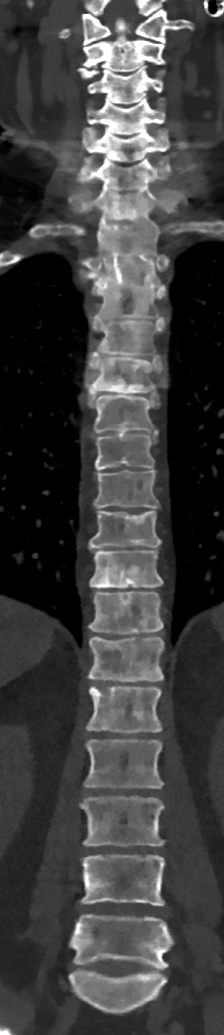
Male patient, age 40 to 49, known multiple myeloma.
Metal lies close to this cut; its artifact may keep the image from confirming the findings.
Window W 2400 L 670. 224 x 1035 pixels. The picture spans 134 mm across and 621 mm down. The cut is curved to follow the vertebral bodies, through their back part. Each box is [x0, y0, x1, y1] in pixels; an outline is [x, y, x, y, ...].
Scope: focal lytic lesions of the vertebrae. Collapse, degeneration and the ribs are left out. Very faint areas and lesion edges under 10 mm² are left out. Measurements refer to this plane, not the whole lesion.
Coronal reconstruction of a spine CT, virtual monoenergetic reconstruction at 40 keV; low-dose, no contrast.
Levels shown: C1 to L5.
Levels:
C1: [59, 9, 194, 44]; C2: [83, 22, 164, 71]; C3: [79, 65, 163, 104]; C4: [87, 97, 165, 134]; C5: [83, 128, 169, 161]; C6: [79, 157, 169, 190]; C7: [69, 186, 181, 218]; T1: [97, 216, 158, 261]; T2: [97, 254, 158, 300]; T3: [100, 289, 158, 318]; T4: [99, 321, 155, 355]; T5: [94, 357, 153, 392]; T6: [94, 395, 153, 432]; T7: [96, 434, 155, 469]; T8: [94, 471, 158, 507]; T9: [89, 512, 161, 547]; T10: [89, 551, 161, 587]; T11: [89, 592, 163, 633]; T12: [89, 637, 163, 680]; L1: [86, 686, 161, 732]; L2: [84, 739, 163, 788]; L3: [81, 798, 164, 844]; L4: [81, 855, 164, 905]; L5: [70, 914, 172, 968]
Findings:
| Finding | Size | Location |
|---|---|---|
| lytic lesion | 6 by 4 mm | [124, 148, 134, 154] |
| lytic lesion | 6 by 4 mm | [136, 481, 142, 489] |
| lytic lesion | 6 by 5 mm | [131, 606, 140, 613] |
| lytic lesion | 14 by 12 mm | [101, 651, 121, 671] |
| lytic lesion | 6 by 4 mm | [126, 704, 132, 713] |